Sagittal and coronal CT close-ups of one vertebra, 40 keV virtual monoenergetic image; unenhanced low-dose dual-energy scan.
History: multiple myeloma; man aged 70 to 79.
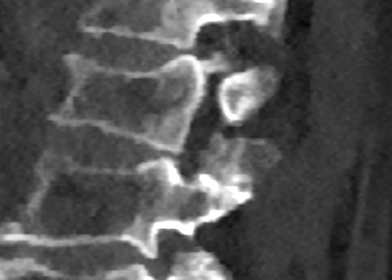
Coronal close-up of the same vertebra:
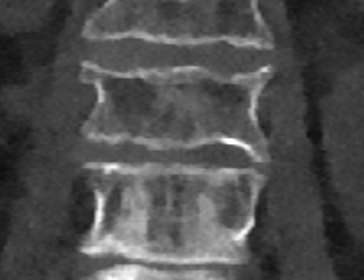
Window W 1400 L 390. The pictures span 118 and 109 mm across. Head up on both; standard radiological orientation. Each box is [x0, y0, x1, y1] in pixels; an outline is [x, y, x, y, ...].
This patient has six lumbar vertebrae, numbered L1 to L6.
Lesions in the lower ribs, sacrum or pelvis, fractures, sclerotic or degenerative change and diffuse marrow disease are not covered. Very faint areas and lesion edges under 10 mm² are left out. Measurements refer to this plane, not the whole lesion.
Region: lumbar spine.
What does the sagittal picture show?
6 x 4 mm osteolytic lesion, at [100, 8, 117, 23].
12 x 10 mm osteolytic lesion, outline [134, 78, 154, 80, 142, 84, 141, 87, 143, 93, 149, 95, 149, 103, 159, 109, 158, 111, 147, 111, 142, 107, 129, 107, 125, 104, 127, 98, 134, 96, 132, 91, 137, 89, 132, 83].
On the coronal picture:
7 x 5 mm osteolytic lesion, at [157, 2, 180, 17].
Partly shown osteolytic lesion, outline [222, 0, 247, 0, 247, 6, 240, 7, 237, 11, 239, 14, 253, 15, 253, 30, 246, 35, 239, 35, 233, 30, 222, 33, 219, 30, 221, 19, 216, 13].
17 x 11 mm osteolytic lesion, outline [107, 76, 140, 77, 156, 95, 149, 104, 149, 110, 138, 113, 134, 107, 116, 107, 114, 98, 119, 92, 117, 88, 108, 89, 105, 86, 103, 79].
14 x 5 mm osteolytic lesion, outline [205, 80, 217, 83, 218, 88, 228, 84, 247, 93, 240, 101, 228, 101, 211, 94, 203, 83].
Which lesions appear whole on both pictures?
Sagittal [100, 8, 117, 23] matches coronal [157, 2, 180, 17]; AP 5 mm, transverse 7 mm, craniocaudal 5 mm.
Sagittal [125, 78, 159, 111] matches coronal [103, 76, 156, 113]; AP 10 mm, transverse 16 mm, craniocaudal 11 mm.